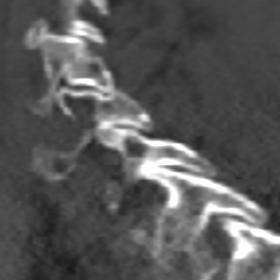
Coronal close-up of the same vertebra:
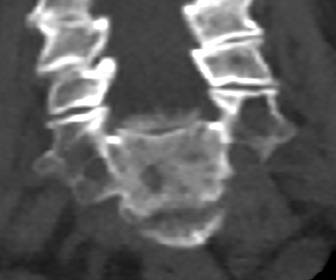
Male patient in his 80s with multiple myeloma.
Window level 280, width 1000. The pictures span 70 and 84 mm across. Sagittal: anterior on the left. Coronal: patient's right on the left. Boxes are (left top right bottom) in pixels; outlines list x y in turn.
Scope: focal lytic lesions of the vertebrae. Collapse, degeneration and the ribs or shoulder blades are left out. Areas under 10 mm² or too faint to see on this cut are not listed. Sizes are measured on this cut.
Sagittal and coronal CT close-ups of one vertebra, conventional reconstruction; unenhanced low-dose dual-energy scan.
Cervical and thoracic spine.
Centered on C6. Neighbors in view: C3, C4, C5, C7, T1 and T2.
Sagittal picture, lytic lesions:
| Label | Size on this cut | Position |
|---|---|---|
| lytic lesion | 7 by 5 mm | (68 98 94 118) |
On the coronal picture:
| Finding | Size | Location |
|---|---|---|
| lytic lesion | 6 by 4 mm | (146 166 164 188) |
| lytic lesion | 6 by 5 mm | (244 98 266 118) |
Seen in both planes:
Sagittal (68 98 94 118) matches coronal (244 98 266 118).